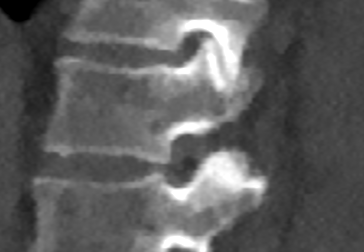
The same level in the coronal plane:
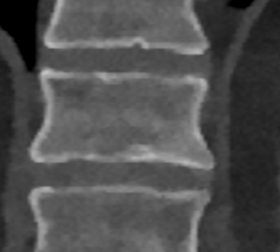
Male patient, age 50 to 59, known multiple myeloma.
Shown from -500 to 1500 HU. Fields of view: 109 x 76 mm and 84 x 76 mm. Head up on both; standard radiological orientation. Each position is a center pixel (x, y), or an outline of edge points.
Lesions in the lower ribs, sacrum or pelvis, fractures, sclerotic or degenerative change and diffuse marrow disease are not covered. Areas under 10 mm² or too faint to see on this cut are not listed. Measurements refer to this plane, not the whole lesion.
Spine CT, one level in sagittal and coronal reformats, 40 keV virtual monoenergetic image; unenhanced low-dose dual-energy scan.
Region: thoracic and lumbar spine.
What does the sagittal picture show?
- 8 mm focal osteolytic lesion, at center (66, 202).
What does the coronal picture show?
9 mm focal osteolytic lesion, at center (71, 93).